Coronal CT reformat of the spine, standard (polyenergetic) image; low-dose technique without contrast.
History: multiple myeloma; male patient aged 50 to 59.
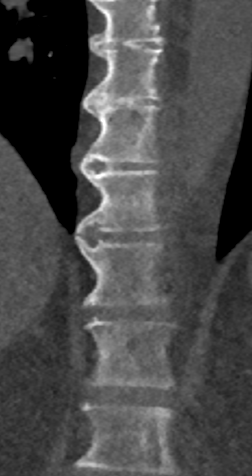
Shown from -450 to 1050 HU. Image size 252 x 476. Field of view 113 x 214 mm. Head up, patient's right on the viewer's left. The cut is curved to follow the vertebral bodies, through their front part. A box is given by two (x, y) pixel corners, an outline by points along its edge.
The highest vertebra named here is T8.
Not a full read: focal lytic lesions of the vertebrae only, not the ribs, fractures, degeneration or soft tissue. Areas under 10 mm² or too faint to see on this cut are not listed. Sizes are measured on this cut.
The image shows T8 to L2.
Levels:
T8: (89, 0)-(162, 46); T9: (84, 45)-(161, 101); T10: (81, 102)-(158, 166); T11: (77, 168)-(161, 232); T12: (77, 237)-(166, 305); L1: (86, 319)-(174, 388); L2: (76, 404)-(174, 473)
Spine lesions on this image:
Focal lytic lesion, 0.4 x 0.4 cm, at (131, 111)-(139, 119). Focal lytic lesion, 0.6 x 0.4 cm, at (127, 338)-(136, 351). Focal lytic lesion, 0.9 x 0.7 cm, at (145, 448)-(160, 467).
Summary: three focal lytic lesions. Largest: 0.9 x 0.7 cm.